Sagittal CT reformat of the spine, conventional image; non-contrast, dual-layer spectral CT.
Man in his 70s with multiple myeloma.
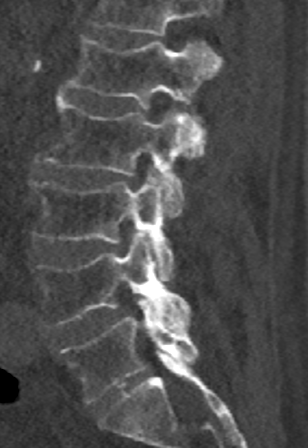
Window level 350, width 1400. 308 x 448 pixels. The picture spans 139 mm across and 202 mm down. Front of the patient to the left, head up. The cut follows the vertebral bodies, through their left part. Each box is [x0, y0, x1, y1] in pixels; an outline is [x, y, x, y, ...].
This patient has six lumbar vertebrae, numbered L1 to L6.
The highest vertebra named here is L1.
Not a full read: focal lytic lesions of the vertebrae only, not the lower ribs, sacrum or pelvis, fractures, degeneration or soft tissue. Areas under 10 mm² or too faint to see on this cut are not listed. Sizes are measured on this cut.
The image shows L1 to L6.
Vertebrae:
L1: [89, 0, 223, 76]
L2: [65, 37, 220, 157]
L3: [35, 97, 189, 217]
L4: [30, 171, 173, 280]
L5: [33, 233, 190, 329]
L6: [61, 300, 196, 403]
Lesions:
8 mm focal osteolytic lesion, at [119, 10, 136, 23]. 7 mm focal osteolytic lesion, at [180, 2, 194, 12]. Focal osteolytic lesion, 12 mm, at [122, 60, 149, 71]. Focal osteolytic lesion, 23 mm, outline [85, 121, 95, 125, 98, 123, 115, 122, 120, 131, 127, 132, 126, 135, 121, 135, 127, 141, 127, 150, 120, 150, 118, 138, 109, 142, 107, 140, 100, 140, 98, 143, 90, 143, 89, 138, 91, 133, 86, 132, 84, 134, 85, 137, 81, 139, 80, 137, 85, 126]. Focal osteolytic lesion, 26 mm, in 2 parts (size of the first), outline [46, 192, 49, 192, 55, 198, 68, 197, 80, 202, 88, 196, 98, 195, 101, 211, 90, 221, 89, 228, 84, 229, 81, 224, 72, 231, 70, 228, 62, 226, 63, 218, 52, 211] and [104, 195, 114, 216]. 16 mm focal osteolytic lesion, at [79, 268, 101, 301]. Focal osteolytic lesion, 4 mm, at [76, 354, 84, 362]. Focal osteolytic lesion, 11 mm, at [99, 338, 120, 360].
Summary: eight focal osteolytic lesions. Largest: 26 mm.